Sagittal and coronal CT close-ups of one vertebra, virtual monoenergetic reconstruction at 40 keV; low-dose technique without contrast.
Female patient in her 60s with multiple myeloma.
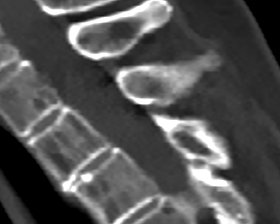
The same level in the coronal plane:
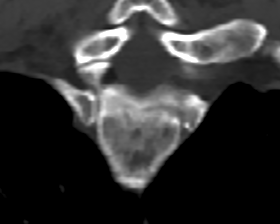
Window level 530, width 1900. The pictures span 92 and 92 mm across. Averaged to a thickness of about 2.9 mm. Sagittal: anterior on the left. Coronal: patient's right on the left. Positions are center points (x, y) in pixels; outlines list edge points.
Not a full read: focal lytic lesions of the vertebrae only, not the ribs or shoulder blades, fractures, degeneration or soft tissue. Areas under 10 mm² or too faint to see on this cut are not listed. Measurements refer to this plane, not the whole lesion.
Region: cervical and thoracic spine.
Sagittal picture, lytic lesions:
Focal lytic lesion, 14 x 6 mm, in 2 parts (size of the first), outline (47, 137) (56, 143) (56, 150) (59, 154) (71, 160) (73, 166) (69, 168) (67, 175) (64, 175) (51, 158) (43, 152) and center (81, 131). Focal lytic lesion, 11 x 4 mm, at center (193, 142).
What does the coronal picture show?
11 x 7 mm focal lytic lesion, in 2 parts (size of the first), center (139, 160) and center (135, 133).